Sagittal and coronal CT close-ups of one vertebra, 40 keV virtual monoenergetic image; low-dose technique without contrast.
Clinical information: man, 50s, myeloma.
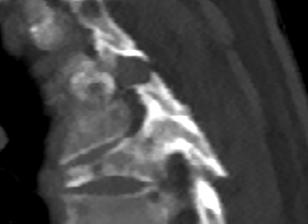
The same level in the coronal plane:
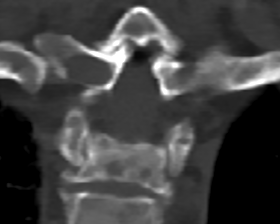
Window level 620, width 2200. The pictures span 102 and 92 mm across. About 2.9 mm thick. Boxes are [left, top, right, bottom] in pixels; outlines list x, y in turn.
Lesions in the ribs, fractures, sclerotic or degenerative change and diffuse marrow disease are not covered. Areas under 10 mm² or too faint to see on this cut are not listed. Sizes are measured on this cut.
Region: thoracic spine.
The pictures are centered on T5. Neighbors in view: T3, T4, T6 and T7.
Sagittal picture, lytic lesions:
Focal lytic lesion, 12 by 8 mm, at [117, 58, 150, 82]. Focal lytic lesion, 5 by 4 mm, at [76, 203, 88, 215].
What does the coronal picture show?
15 by 9 mm focal lytic lesion, at [66, 55, 109, 83]. 5 by 3 mm focal lytic lesion, at [107, 164, 121, 174].
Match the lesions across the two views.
Sagittal [117, 58, 150, 82] matches coronal [66, 55, 109, 83].